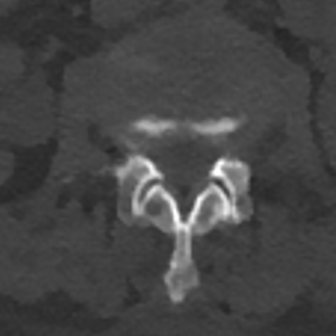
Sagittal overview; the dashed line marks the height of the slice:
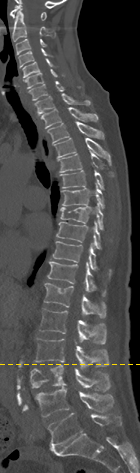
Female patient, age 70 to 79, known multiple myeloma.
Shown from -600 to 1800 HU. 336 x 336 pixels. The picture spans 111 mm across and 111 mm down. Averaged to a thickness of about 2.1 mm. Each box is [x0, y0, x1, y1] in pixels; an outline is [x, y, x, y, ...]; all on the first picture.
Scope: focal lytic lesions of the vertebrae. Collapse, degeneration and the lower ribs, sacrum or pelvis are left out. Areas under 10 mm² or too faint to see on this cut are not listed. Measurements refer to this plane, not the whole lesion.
First image: axial CT of the spine, zoomed in, monoenergetic 40 keV image; low-dose technique without contrast.
The slice cuts parts of L2 and L3.
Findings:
- Focal osteolytic lesion, 5 mm, at [147, 201, 161, 214].